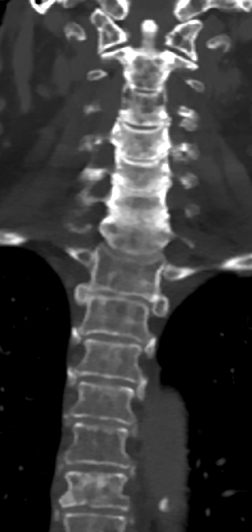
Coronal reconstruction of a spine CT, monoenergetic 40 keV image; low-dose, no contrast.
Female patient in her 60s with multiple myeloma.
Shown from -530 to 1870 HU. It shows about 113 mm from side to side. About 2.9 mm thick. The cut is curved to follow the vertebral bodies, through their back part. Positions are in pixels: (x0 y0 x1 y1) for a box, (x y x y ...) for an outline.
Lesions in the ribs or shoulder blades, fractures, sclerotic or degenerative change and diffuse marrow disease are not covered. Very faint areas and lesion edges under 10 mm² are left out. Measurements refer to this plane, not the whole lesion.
The image shows C1 to T7.
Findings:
4 x 4 mm focal osteolytic lesion, at (145 103 153 111). Focal osteolytic lesion, 10 x 4 mm, at (117 354 127 374). Focal osteolytic lesion, 12 x 5 mm, at (102 486 124 503). Focal osteolytic lesion, partly shown, at (104 524 116 531).
Summary: four focal osteolytic lesions.